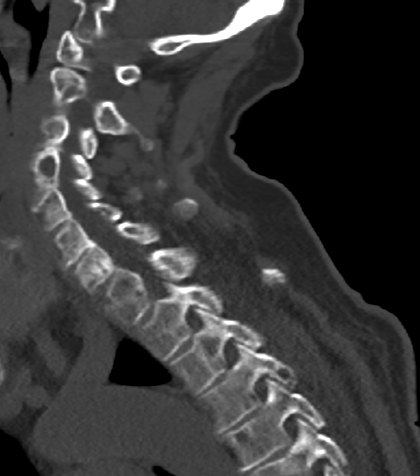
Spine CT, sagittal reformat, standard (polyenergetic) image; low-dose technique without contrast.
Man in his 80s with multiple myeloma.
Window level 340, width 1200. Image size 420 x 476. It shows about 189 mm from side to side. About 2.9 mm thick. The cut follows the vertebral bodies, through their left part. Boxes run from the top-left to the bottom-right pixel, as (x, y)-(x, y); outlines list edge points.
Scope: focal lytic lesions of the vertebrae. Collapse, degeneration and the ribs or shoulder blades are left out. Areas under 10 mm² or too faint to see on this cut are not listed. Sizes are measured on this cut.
The image shows C1 to T6.
Vertebrae:
C1: (57, 31)-(141, 84)
C2: (51, 67)-(152, 147)
C3: (39, 115)-(97, 158)
C4: (31, 148)-(91, 187)
C5: (33, 179)-(99, 230)
C6: (55, 204)-(121, 266)
C7: (75, 199)-(195, 293)
T1: (106, 248)-(194, 324)
T2: (140, 270)-(282, 360)
T3: (170, 309)-(262, 393)
T4: (205, 344)-(295, 433)
T5: (225, 381)-(324, 471)
T6: (251, 421)-(348, 475)
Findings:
Focal osteolytic lesion, 10 x 7 mm, at (40, 157)-(54, 178).
Focal osteolytic lesion, 6 x 4 mm, at (205, 344)-(214, 356).
Focal osteolytic lesion, 10 x 5 mm, at (235, 431)-(253, 446).
Focal osteolytic lesion, 6 x 4 mm, at (294, 454)-(305, 463).